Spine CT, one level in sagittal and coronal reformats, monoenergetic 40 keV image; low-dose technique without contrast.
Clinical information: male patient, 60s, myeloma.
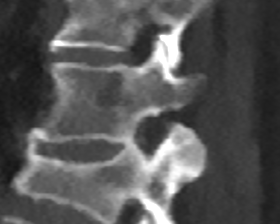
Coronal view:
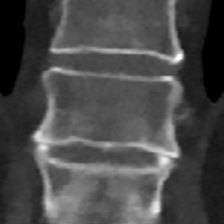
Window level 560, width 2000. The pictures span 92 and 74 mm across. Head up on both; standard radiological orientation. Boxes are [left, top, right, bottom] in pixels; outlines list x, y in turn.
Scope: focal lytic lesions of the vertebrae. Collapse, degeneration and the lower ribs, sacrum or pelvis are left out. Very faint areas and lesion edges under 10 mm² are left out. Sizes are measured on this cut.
Region: thoracic and lumbar spine.
Centered on T12. Neighbors in view: T11 and L1.
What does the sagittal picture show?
- 12 x 8 mm focal lytic lesion, at [96, 72, 121, 106].
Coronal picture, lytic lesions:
- 12 x 7 mm focal lytic lesion, at [53, 74, 74, 108].
- 8 x 6 mm focal lytic lesion, at [94, 180, 111, 200].
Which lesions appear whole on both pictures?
The lesion at [96, 72, 121, 106] (sagittal) is the one at [53, 74, 74, 108] (coronal): 8 mm front to back, 7 mm side to side, 11 mm tall.